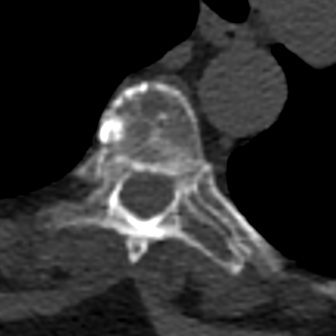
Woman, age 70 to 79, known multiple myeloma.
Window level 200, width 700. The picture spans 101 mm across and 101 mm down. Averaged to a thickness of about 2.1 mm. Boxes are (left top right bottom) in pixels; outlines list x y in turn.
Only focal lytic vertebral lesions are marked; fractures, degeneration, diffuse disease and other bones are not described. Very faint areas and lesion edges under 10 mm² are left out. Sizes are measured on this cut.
Spine CT, axial close-up, virtual monoenergetic reconstruction at 80 keV; non-contrast, dual-layer spectral CT.
Region: thoracic spine.
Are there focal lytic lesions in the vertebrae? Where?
- 1.4 x 1.1 cm lytic lesion, outline (148 91 158 91 168 101 168 107 154 115 153 120 159 124 157 127 149 127 142 133 136 133 135 121 129 117 126 105 132 109 139 109).